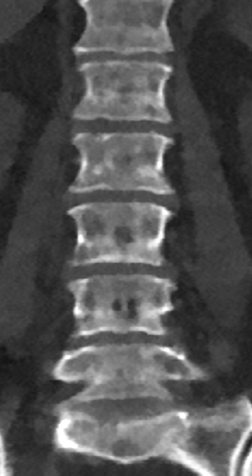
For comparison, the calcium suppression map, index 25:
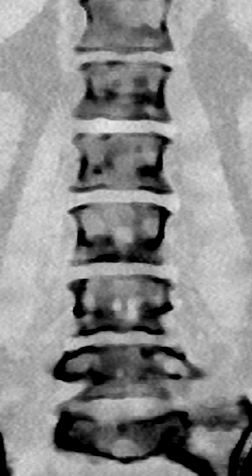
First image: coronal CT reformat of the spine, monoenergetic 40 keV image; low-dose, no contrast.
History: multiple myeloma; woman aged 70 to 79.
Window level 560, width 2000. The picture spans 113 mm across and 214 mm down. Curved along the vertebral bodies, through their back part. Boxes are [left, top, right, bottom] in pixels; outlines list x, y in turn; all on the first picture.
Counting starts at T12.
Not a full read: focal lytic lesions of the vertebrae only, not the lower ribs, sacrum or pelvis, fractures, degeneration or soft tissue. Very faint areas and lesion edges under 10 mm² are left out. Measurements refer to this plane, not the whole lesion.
Vertebrae in view: T12 to L5.
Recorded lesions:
1.1 x 0.7 cm lytic lesion, at [147, 7, 163, 27]. Lytic lesion, 1.2 x 0.9 cm, outline [87, 211, 94, 211, 95, 214, 100, 215, 99, 221, 103, 223, 103, 231, 96, 233, 94, 237, 88, 237, 86, 235, 86, 226, 81, 219, 82, 214]. 1.2 x 0.7 cm lytic lesion, at [154, 354, 179, 373].
Total: three lytic lesions.